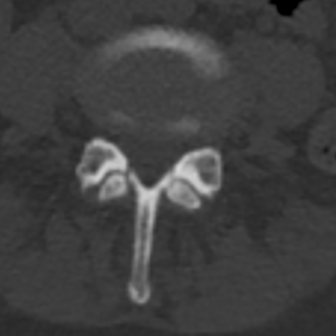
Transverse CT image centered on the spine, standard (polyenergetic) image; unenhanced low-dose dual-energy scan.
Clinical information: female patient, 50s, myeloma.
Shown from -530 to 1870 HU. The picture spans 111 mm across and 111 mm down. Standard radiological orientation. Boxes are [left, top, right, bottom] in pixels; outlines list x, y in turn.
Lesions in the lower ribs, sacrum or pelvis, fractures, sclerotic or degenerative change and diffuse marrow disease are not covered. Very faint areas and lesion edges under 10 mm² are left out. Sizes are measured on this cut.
Lumbar spine.
The slice cuts parts of L4 and L5.
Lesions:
No focal lytic lesion is marked on this image.